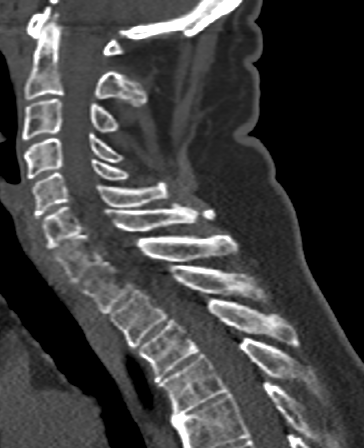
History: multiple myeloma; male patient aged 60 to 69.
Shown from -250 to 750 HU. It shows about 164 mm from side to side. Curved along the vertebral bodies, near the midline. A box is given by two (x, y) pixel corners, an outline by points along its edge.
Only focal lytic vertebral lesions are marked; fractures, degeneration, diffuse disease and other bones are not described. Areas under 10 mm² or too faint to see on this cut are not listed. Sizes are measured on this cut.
Spine CT, sagittal reformat, standard (polyenergetic) image; low-dose technique without contrast.
The image shows C1 to T6.
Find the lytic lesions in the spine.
7 x 4 mm focal lytic lesion, at (40, 57)-(49, 70). Focal lytic lesion, 8 x 4 mm, at (29, 119)-(39, 133). Focal lytic lesion, 7 x 5 mm, at (48, 222)-(60, 236). 5 x 3 mm focal lytic lesion, seen as 2 separate areas, of which the first was measured, (150, 345)-(158, 355) and (157, 338)-(164, 349). Focal lytic lesion, 6 x 3 mm, at (179, 397)-(186, 408). 5 x 2 mm focal lytic lesion, at (194, 382)-(199, 393). Focal lytic lesion, 7 x 5 mm, at (205, 379)-(219, 390). 5 x 4 mm focal lytic lesion, at (200, 427)-(208, 437).
Summary: eight focal lytic lesions.